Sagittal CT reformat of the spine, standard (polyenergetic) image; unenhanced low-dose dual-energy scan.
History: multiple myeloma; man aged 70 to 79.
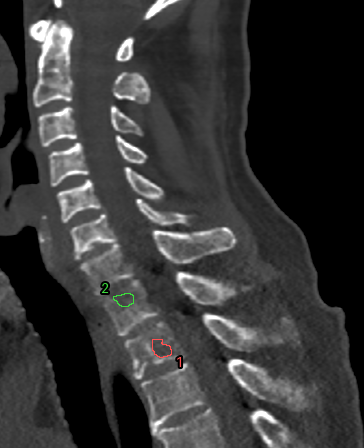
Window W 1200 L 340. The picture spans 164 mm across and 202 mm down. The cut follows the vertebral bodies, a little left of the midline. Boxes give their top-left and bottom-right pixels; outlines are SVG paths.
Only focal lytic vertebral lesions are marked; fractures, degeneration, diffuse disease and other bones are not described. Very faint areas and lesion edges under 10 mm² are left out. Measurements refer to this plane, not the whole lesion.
Vertebrae in view: C1 to T4.
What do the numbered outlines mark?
1. Lytic lesion, 10 x 6 mm, at x1=153 y1=340 x2=170 y2=356.
2. Lytic lesion, 9 x 5 mm, at x1=114 y1=294 x2=132 y2=305.